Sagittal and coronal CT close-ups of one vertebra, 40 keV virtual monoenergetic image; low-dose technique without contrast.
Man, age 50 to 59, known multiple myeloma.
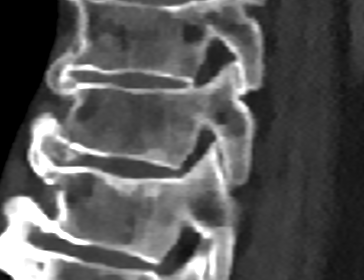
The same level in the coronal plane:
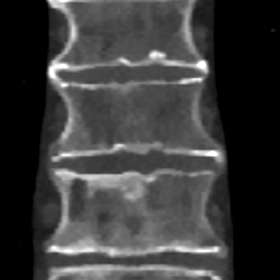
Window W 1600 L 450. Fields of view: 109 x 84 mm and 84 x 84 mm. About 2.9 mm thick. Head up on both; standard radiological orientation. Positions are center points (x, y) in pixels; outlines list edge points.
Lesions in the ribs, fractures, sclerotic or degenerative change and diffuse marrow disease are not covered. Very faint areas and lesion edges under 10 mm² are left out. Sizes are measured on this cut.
Region: thoracic spine.
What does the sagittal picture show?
- Osteolytic lesion, 16 by 9 mm, outline (93, 8) (99, 12) (98, 16) (101, 19) (110, 19) (114, 25) (124, 26) (127, 32) (124, 36) (127, 42) (126, 49) (122, 48) (122, 38) (110, 32) (103, 32) (97, 39) (89, 39) (86, 36) (89, 14).
- Osteolytic lesion, 6 by 6 mm, at center (193, 33).
- Osteolytic lesion, 9 by 5 mm, at center (88, 106).
- Osteolytic lesion, 16 by 13 mm, at center (141, 122).
- Osteolytic lesion, 10 by 6 mm, at center (78, 190).
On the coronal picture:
Osteolytic lesion, 19 by 11 mm, at center (101, 118).
Osteolytic lesion, 11 by 5 mm, at center (78, 197).
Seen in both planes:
The lesion at center (141, 122) (sagittal) is the one at center (101, 118) (coronal): 14 mm front to back, 13 mm side to side, 17 mm tall.